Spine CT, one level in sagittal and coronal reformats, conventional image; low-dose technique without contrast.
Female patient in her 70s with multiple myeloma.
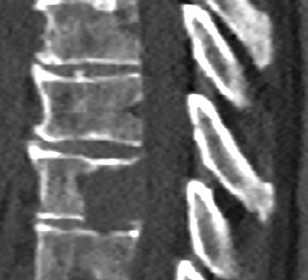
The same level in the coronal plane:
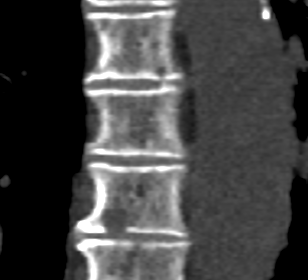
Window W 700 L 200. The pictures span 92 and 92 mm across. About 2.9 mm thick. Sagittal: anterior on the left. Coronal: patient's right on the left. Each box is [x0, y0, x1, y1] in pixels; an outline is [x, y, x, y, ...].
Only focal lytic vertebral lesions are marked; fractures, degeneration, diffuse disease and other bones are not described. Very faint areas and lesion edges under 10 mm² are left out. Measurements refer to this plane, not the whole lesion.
Region: thoracic spine.
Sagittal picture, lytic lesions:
5 x 3 mm osteolytic lesion, at [84, 36, 95, 49].
11 x 6 mm osteolytic lesion, at [54, 92, 76, 126].
27 x 14 mm osteolytic lesion, outline [145, 157, 154, 157, 160, 163, 160, 169, 148, 185, 119, 198, 115, 206, 105, 213, 87, 213, 87, 205, 77, 188, 80, 175, 88, 176, 101, 167, 118, 170].
Partly shown osteolytic lesion, at [69, 269, 91, 279].
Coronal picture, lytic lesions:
11 x 7 mm osteolytic lesion, at [130, 111, 152, 145].
12 x 9 mm osteolytic lesion, in 2 parts (size of the first), [104, 198, 133, 236] and [117, 182, 148, 203].
13 x 6 mm osteolytic lesion, outline [131, 251, 144, 251, 145, 255, 133, 261, 132, 271, 127, 276, 123, 276, 120, 269, 111, 274, 107, 272, 111, 266, 118, 267, 124, 263].
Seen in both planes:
Sagittal [54, 92, 76, 126] matches coronal [130, 111, 152, 145]; AP 7 mm, transverse 7 mm, craniocaudal 10 mm.